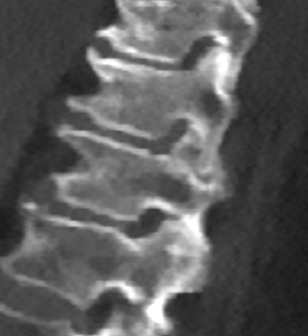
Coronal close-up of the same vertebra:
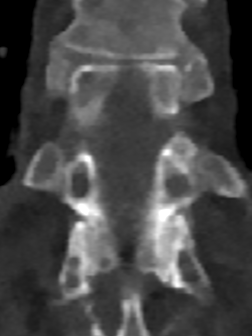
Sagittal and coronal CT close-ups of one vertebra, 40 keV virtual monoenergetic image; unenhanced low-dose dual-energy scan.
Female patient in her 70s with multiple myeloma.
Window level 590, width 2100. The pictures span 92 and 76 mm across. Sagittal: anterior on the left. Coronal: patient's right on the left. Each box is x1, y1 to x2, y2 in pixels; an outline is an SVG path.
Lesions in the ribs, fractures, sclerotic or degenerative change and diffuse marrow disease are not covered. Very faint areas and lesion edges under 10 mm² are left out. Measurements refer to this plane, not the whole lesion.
The pictures show the thoracic and lumbar spine.
The pictures are centered on T11. Neighbors in view: T9, T10, T12 and L1.
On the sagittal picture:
6 x 4 mm focal lytic lesion, at x1=203 y1=94 x2=217 y2=112. Focal lytic lesion, 10 x 6 mm, at x1=161 y1=179 x2=189 y2=201.
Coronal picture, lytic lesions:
Partly visible focal lytic lesion, at x1=82 y1=0 x2=101 y2=7. 7 x 5 mm focal lytic lesion, at x1=72 y1=173 x2=87 y2=196. 8 x 6 mm focal lytic lesion, at x1=166 y1=176 x2=190 y2=194.
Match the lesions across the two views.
The lesion at x1=161 y1=179 x2=189 y2=201 (sagittal) is the one at x1=166 y1=176 x2=190 y2=194 (coronal): 8 mm front to back, 7 mm side to side, 7 mm tall.